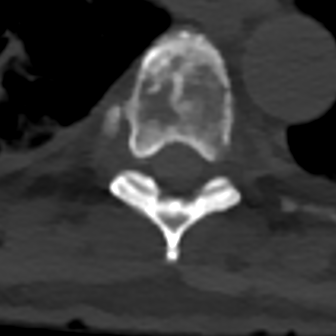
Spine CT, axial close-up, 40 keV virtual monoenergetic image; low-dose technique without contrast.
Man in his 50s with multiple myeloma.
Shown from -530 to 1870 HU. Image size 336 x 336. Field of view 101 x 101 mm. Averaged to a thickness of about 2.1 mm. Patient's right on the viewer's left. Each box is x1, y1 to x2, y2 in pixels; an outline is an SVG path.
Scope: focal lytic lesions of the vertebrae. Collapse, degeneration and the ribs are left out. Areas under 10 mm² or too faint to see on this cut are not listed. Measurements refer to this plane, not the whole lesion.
The slice lies in the thoracic spine.
The vertebra's cross-section is at x1=110 y1=44 x2=239 y2=258.
Lesions:
Osteolytic lesion, 18 mm, seen as 2 separate areas, of which the first was measured, outline M200 66H209L217 77L216 80L205 82L207 88L223 86L220 117L217 121L207 122L204 126V100L198 96L187 99L183 95L184 82L195 85L199 82Z and x1=140 y1=82 x2=176 y2=125.
In all, one osteolytic lesion on this image.